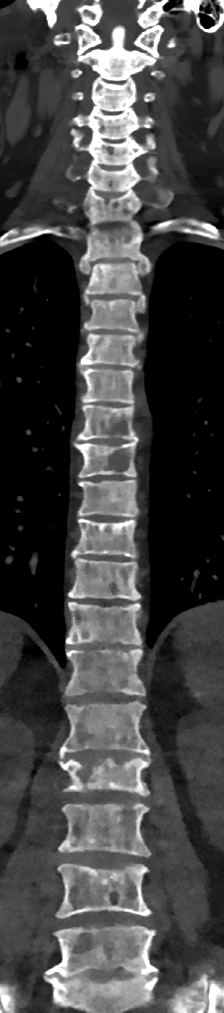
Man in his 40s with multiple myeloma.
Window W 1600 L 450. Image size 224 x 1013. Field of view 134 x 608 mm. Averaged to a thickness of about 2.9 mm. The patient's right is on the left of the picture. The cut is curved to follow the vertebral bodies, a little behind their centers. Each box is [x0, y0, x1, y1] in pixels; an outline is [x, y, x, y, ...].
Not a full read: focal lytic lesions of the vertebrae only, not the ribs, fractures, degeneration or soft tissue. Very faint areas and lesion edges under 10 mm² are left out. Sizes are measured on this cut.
Coronal CT reformat of the spine, 40 keV virtual monoenergetic image; non-contrast, dual-layer spectral CT.
Vertebrae in view: C1 to L5.
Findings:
| Label | Size on this cut | Position |
|---|---|---|
| lytic lesion | 7 mm | [103, 146, 113, 153] |
| lytic lesion | 10 mm | [115, 378, 127, 392] |
| lytic lesion | 14 mm | [106, 420, 127, 436] |
| lytic lesion | 17 mm | outline [120, 449, 123, 449, 126, 455, 129, 457, 129, 465, 127, 468, 123, 471, 104, 470, 104, 467, 107, 464, 108, 457, 116, 450] |
| lytic lesion | 8 mm | [109, 582, 117, 594] |
| lytic lesion | 9 mm | [75, 609, 80, 623] |
| lytic lesion | 6 mm | [82, 630, 88, 638] |
| lytic lesion | 5 mm | [121, 681, 127, 686] |
| lytic lesion | 12 mm | [76, 732, 94, 744] |
| lytic lesion | 8 mm | [119, 735, 131, 745] |
| lytic lesion | 12 mm | [76, 764, 92, 782] |
| lytic lesion | 14 mm | [72, 824, 83, 846] |
| lytic lesion | 15 mm | seen as 2 separate areas, of which the first was measured, [120, 809, 135, 832] and [125, 841, 129, 848] |
| lytic lesion | 9 mm | [109, 891, 118, 904] |
| lytic lesion | 16 mm | [125, 875, 137, 900] |
| lytic lesion | 15 mm | [73, 933, 93, 952] |